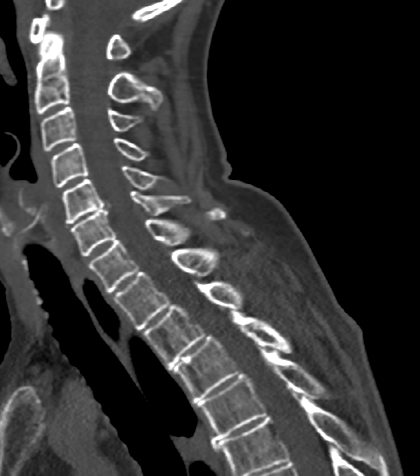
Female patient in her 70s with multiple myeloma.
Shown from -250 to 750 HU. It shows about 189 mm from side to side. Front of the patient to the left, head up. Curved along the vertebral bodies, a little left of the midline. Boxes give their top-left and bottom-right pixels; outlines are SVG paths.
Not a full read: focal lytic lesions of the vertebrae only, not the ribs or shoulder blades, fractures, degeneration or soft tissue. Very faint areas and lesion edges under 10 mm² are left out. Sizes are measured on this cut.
Spine CT, sagittal reformat, conventional image; low-dose technique without contrast.
Levels shown: C1 to T6.
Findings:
Osteolytic lesion, 14 x 6 mm, at x1=153 y1=328 x2=175 y2=356; about 10 HU inside. 12 x 4 mm osteolytic lesion, at x1=172 y1=312 x2=189 y2=332. Osteolytic lesion, 13 x 4 mm, at x1=187 y1=365 x2=202 y2=391. Osteolytic lesion, 10 x 3 mm, at x1=255 y1=330 x2=273 y2=340. Osteolytic lesion, 7 x 4 mm, at x1=218 y1=416 x2=226 y2=430.
In all, five osteolytic lesions on this image.